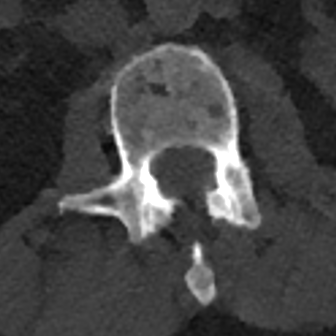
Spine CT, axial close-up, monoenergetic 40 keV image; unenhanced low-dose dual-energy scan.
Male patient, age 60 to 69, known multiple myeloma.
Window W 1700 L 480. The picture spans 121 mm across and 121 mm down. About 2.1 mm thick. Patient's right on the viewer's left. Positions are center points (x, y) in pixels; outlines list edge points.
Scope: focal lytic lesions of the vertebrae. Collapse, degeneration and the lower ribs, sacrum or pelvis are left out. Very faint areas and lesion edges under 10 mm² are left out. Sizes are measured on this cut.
The slice lies in the lumbar spine.
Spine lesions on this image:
| Label | Size on this cut | Position |
|---|---|---|
| focal lytic lesion | 8 x 4 mm | center (158, 89) |
| focal lytic lesion | 6 x 4 mm | center (215, 111) |